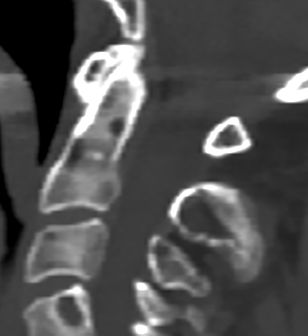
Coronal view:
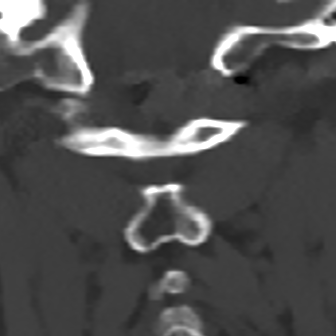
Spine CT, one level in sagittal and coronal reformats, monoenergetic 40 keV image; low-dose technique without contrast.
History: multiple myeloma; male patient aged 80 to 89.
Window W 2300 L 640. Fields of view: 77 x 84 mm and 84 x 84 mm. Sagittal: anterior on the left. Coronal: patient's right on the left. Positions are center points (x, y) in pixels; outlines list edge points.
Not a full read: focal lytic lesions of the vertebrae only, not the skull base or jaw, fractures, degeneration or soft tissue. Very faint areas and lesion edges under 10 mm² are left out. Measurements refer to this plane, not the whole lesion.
Region: cervical spine.
Centered on C2. Neighbors in view: C1, C3, C4 and C5.
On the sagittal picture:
9 mm focal osteolytic lesion, outline (76, 139) (84, 144) (78, 151) (80, 159) (68, 171) (66, 162). 9 mm focal osteolytic lesion, at center (206, 219). Focal osteolytic lesion, 8 mm, at center (70, 311).
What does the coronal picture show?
Focal osteolytic lesion, 9 mm, at center (157, 220).
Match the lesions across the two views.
Sagittal center (206, 219) matches coronal center (157, 220); AP 8 mm, transverse 7 mm, craniocaudal 8 mm.